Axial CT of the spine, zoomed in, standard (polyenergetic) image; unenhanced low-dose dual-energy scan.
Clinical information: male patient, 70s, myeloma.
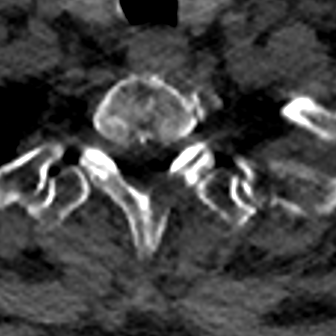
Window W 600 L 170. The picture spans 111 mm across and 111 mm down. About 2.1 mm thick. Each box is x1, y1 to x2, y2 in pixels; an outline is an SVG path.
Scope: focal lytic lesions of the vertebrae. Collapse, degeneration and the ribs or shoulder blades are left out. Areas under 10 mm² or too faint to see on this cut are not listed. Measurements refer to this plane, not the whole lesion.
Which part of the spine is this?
Region: thoracic spine.
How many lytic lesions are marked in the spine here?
One focal lytic lesion.
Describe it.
0.6 x 0.5 cm focal lytic lesion, at x1=135 y1=86 x2=154 y2=100.